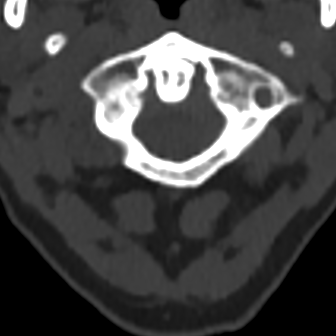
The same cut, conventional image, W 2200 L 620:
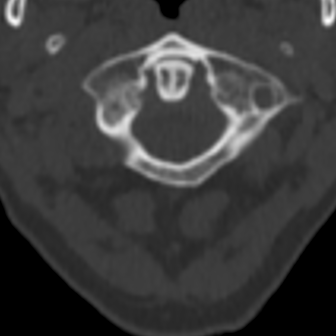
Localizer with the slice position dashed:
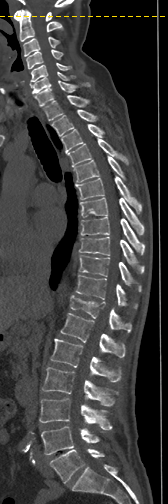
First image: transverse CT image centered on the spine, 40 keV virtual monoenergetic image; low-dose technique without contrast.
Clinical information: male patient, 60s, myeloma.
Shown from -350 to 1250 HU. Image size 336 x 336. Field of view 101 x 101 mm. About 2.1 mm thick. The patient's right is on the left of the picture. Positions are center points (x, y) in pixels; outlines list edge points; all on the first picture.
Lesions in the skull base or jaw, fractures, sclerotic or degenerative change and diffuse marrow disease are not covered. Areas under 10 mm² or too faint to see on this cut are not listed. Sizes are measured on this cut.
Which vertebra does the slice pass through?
The slice cuts parts of C1 and C2.
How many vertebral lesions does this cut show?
No focal lytic lesion is marked on this image.